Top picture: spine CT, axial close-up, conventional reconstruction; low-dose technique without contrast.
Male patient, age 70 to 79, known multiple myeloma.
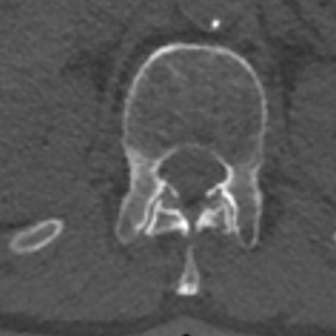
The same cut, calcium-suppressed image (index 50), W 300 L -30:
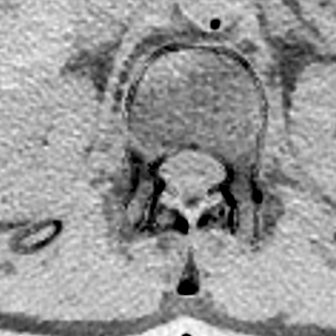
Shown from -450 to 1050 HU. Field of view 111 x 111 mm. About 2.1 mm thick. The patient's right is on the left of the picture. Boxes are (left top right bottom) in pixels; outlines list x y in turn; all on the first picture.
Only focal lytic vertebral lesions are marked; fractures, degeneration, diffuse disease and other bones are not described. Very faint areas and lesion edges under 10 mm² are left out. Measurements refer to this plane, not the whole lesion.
The slice lies in the thoracic and lumbar spine.
Levels in the slice: T12 and L1.
Vertebra: (116 43 267 245).
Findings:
Osteolytic lesion, 0.4 x 0.3 cm, at (199 132 210 142).
In all, one osteolytic lesion on this image.